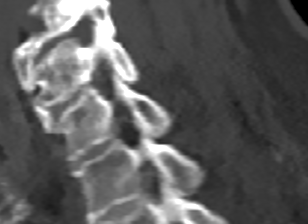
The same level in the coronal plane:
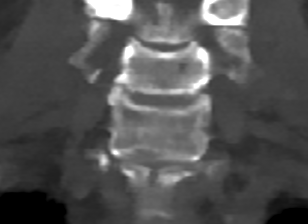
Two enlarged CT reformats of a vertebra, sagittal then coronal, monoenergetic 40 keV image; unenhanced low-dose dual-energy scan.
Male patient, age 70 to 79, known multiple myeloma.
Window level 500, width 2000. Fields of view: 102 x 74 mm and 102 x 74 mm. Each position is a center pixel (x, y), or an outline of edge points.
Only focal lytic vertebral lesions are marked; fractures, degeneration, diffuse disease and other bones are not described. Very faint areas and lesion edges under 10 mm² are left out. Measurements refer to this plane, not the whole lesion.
Region: cervical and thoracic spine.
The pictures are centered on C7. Neighbors in view: C5, C6, T1 and T2.
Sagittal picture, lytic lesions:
- Focal lytic lesion, 5 by 4 mm, at center (79, 114).
- Focal lytic lesion, partly visible, at center (142, 219).
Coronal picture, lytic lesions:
Focal lytic lesion, 8 by 5 mm, at center (132, 113).
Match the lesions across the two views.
Sagittal center (79, 114) matches coronal center (132, 113); AP 4 mm, transverse 8 mm, craniocaudal 6 mm.